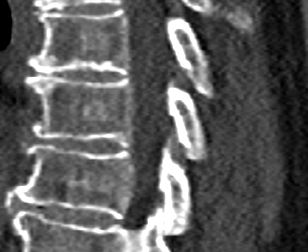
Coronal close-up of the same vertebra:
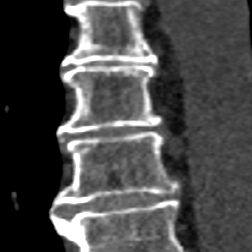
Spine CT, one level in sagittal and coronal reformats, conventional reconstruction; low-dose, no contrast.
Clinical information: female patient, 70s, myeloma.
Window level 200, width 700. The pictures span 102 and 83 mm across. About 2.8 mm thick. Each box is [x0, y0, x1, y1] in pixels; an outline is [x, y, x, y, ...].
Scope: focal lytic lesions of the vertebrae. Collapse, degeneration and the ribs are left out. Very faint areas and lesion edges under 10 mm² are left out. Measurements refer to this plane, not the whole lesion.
The pictures show the thoracic spine.
The pictures are centered on T7. Also in view: T5, T6, T8 and T9.
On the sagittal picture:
14 by 9 mm focal osteolytic lesion, at [50, 19, 77, 61]; about 70 HU inside. Focal osteolytic lesion, 15 by 5 mm, at [50, 87, 66, 131]; about 50 HU inside. Focal osteolytic lesion, 6 by 4 mm, at [55, 183, 66, 198]. 7 by 5 mm focal osteolytic lesion, at [30, 225, 49, 240]. Focal osteolytic lesion, partly visible, at [92, 237, 102, 251].
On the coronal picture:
Focal osteolytic lesion, 16 by 11 mm, at [96, 8, 131, 53]; about 70 HU inside. 17 by 13 mm focal osteolytic lesion, at [90, 74, 131, 118]; about 50 HU inside. 6 by 4 mm focal osteolytic lesion, at [107, 172, 120, 187].
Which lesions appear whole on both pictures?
Sagittal [50, 19, 77, 61] matches coronal [96, 8, 131, 53]; AP 9 mm, transverse 12 mm, craniocaudal 15 mm.
Sagittal [50, 87, 66, 131] matches coronal [90, 74, 131, 118]; AP 5 mm, transverse 14 mm, craniocaudal 15 mm.
The lesion at [55, 183, 66, 198] (sagittal) is the one at [107, 172, 120, 187] (coronal): 4 mm front to back, 4 mm side to side, 5 mm tall.